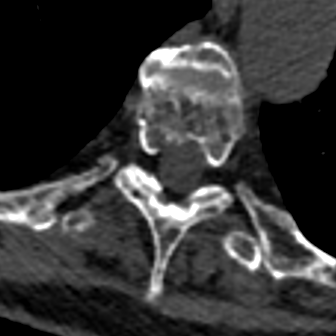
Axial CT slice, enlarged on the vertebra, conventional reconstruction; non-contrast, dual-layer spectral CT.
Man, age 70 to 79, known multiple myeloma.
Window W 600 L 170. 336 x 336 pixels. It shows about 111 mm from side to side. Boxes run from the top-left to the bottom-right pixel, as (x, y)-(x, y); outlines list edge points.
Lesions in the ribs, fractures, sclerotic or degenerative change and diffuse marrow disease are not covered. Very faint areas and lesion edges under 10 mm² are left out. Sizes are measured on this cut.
Region: thoracic spine.
Lesions:
Osteolytic lesion, 5 mm, at (199, 48)-(212, 59).
Osteolytic lesion, 6 mm, seen as 2 separate areas, of which the first was measured, (151, 134)-(165, 148) and (216, 113)-(224, 127).